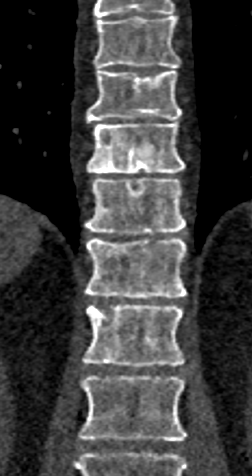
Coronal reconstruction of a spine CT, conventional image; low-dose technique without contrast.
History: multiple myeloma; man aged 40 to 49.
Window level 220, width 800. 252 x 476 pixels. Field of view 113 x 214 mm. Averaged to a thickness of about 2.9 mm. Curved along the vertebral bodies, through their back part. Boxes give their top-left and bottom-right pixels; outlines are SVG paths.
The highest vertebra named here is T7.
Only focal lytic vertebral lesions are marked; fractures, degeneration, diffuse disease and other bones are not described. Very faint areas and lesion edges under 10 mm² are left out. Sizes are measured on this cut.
The image shows T7 to L3.
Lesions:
[{"label": "focal lytic lesion", "size": "1.3 x 0.8 cm", "location": "seen as 2 separate areas, of which the first was measured, x1=102 y1=257 x2=129 y2=277 and x1=118 y1=271 x2=127 y2=282"}]